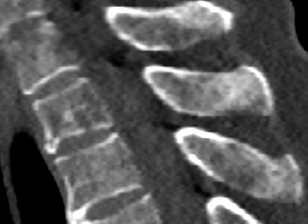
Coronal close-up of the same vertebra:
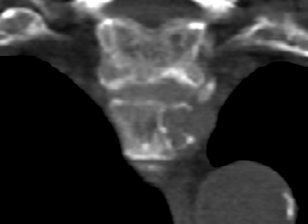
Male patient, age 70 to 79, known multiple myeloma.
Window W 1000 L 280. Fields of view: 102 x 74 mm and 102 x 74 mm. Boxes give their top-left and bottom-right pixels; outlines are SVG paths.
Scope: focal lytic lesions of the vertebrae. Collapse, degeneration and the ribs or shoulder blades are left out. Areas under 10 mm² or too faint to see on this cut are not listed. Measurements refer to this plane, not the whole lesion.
Two enlarged CT reformats of a vertebra, sagittal then coronal, standard (polyenergetic) image; non-contrast, dual-layer spectral CT.
The pictures show the cervical and thoracic spine.
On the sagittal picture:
| Finding | Size | Location |
|---|---|---|
| lytic lesion | 5 by 3 mm | x1=50 y1=113 x2=59 y2=128 |
| lytic lesion | 6 by 4 mm | x1=77 y1=114 x2=90 y2=128 |
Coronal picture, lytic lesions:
| Label | Size on this cut | Position |
|---|---|---|
| lytic lesion | 7 by 4 mm | x1=139 y1=117 x2=156 y2=134 |
| lytic lesion | 10 by 7 mm, about 90 HU inside | x1=166 y1=109 x2=186 y2=137 |
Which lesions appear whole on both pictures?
Sagittal x1=50 y1=113 x2=59 y2=128 matches coronal x1=139 y1=117 x2=156 y2=134; AP 3 mm, transverse 6 mm, craniocaudal 6 mm.
Sagittal x1=77 y1=114 x2=90 y2=128 matches coronal x1=166 y1=109 x2=186 y2=137; AP 4 mm, transverse 7 mm, craniocaudal 9 mm.